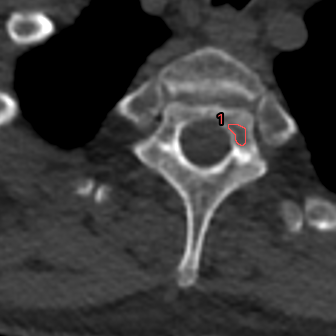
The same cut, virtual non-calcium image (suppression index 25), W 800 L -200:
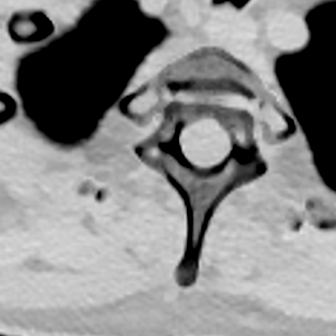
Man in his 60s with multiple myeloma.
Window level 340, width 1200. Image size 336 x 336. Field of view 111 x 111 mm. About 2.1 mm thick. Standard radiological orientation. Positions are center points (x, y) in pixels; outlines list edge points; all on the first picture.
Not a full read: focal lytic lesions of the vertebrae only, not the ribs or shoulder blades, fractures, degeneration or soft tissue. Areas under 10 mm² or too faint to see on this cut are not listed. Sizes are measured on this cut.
Top picture: axial CT of the spine, zoomed in, standard (polyenergetic) image; non-contrast, dual-layer spectral CT.
Thoracic spine.
Levels in the slice: T1, T2 and T3.
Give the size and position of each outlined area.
1. Focal lytic lesion, 8 mm, at center (236, 134).